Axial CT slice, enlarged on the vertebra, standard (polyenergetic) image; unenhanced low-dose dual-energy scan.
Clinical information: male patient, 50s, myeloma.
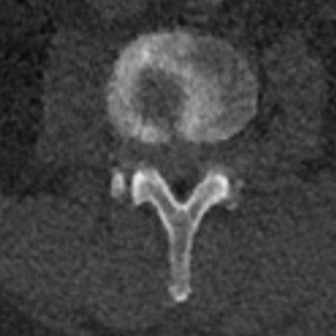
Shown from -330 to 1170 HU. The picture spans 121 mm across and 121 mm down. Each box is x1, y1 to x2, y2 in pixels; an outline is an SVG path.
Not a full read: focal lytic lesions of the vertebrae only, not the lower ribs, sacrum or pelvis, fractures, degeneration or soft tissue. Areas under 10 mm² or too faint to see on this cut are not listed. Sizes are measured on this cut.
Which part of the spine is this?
The slice lies in the lumbar spine.
The vertebra's cross-section is at x1=109 y1=29 x2=257 y2=301.
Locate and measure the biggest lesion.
- Focal lytic lesion, 9 x 4 mm, at x1=231 y1=61 x2=243 y2=84.